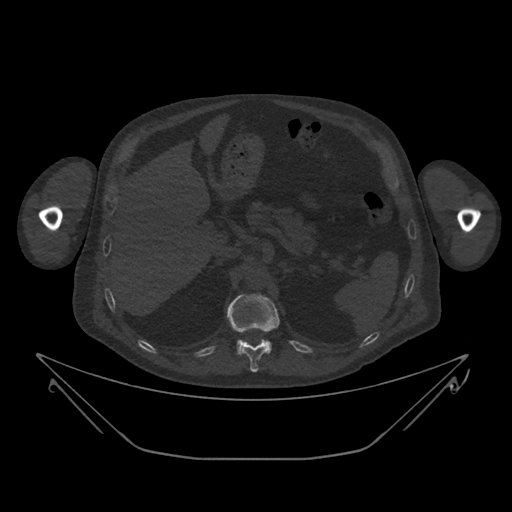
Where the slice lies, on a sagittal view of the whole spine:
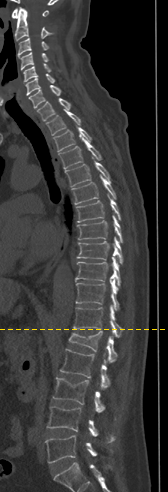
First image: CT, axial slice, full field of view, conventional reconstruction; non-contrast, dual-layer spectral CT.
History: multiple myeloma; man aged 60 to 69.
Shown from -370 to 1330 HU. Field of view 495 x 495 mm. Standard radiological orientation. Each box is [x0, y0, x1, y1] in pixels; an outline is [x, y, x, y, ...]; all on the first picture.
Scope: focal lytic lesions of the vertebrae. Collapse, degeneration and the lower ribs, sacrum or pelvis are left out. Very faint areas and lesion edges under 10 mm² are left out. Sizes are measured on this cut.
The slice cuts parts of T12 and L1.
Lesions:
No lytic lesion was outlined on this cut.